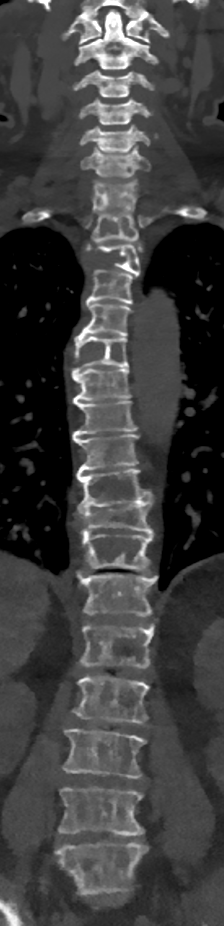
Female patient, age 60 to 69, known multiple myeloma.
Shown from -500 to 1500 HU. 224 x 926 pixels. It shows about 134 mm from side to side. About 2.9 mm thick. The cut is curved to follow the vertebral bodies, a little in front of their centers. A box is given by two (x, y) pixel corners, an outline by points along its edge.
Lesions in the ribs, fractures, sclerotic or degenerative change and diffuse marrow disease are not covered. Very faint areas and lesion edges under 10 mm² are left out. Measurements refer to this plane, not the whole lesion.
Coronal reconstruction of a spine CT, 40 keV virtual monoenergetic image; low-dose, no contrast.
Vertebrae in view: C1 to L5.
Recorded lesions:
- Focal osteolytic lesion, 6 mm, at (77, 24)-(84, 32).
- Focal osteolytic lesion, 12 mm, at (105, 42)-(123, 54).
- Focal osteolytic lesion, 22 mm, at (100, 217)-(133, 235).
- Focal osteolytic lesion, 16 mm, seen as 2 separate areas, of which the first was measured, (101, 250)-(125, 263) and (127, 249)-(136, 268).
- Focal osteolytic lesion, 8 mm, seen as 3 separate areas, of which the first was measured, (98, 273)-(110, 283), (95, 287)-(107, 295) and (116, 280)-(123, 286).
- Focal osteolytic lesion, 10 mm, seen as 2 separate areas, of which the first was measured, (108, 309)-(123, 321) and (95, 308)-(102, 323).
- Focal osteolytic lesion, 19 mm, seen as 2 separate areas, of which the first was measured, (79, 342)-(104, 363) and (111, 343)-(122, 361).
- Focal osteolytic lesion, 6 mm, at (89, 386)-(97, 393).
- Focal osteolytic lesion, 6 mm, at (118, 379)-(125, 388).
- Focal osteolytic lesion, 8 mm, at (105, 445)-(113, 457).
- Focal osteolytic lesion, 28 mm, outline (104, 476) (116, 476) (119, 480) (130, 477) (135, 493) (130, 499) (110, 499) (103, 492) (96, 497) (92, 496) (89, 492) (89, 486).
- Focal osteolytic lesion, 17 mm, at (108, 512)-(136, 524).
- Focal osteolytic lesion, 30 mm, outline (106, 537) (138, 540) (140, 547) (132, 558) (132, 562) (126, 562) (125, 552) (121, 552) (110, 562) (104, 559) (100, 560) (93, 544) (90, 542) (94, 539).
- Focal osteolytic lesion, 22 mm, seen as 2 separate areas, of which the first was measured, (111, 635)-(143, 661) and (87, 631)-(101, 661).
- Focal osteolytic lesion, 17 mm, seen as 3 separate areas, of which the first was measured, outline (122, 690) (132, 690) (134, 694) (139, 698) (130, 708) (133, 712) (131, 716) (128, 715) (129, 711) (126, 707) (118, 702) (119, 695) (127, 691), (100, 681)-(113, 703) and (86, 685)-(92, 694).
- Focal osteolytic lesion, 9 mm, at (74, 733)-(85, 746).
- Focal osteolytic lesion, 22 mm, seen as 2 separate areas, of which the first was measured, outline (120, 738) (127, 738) (128, 742) (132, 747) (133, 743) (136, 744) (136, 746) (130, 751) (132, 754) (132, 758) (130, 760) (130, 764) (126, 773) (120, 773) (121, 762) (123, 759) (120, 755) (118, 755) (118, 751) (121, 751) (123, 749) (123, 742) (120, 741) and (97, 743)-(109, 760).
- Focal osteolytic lesion, 13 mm, seen as 3 separate areas, of which the first was measured, (102, 793)-(112, 813), (116, 808)-(125, 818) and (94, 809)-(101, 819).
- Focal osteolytic lesion, 8 mm, at (82, 858)-(92, 870).
- Focal osteolytic lesion, 12 mm, at (116, 848)-(128, 866).